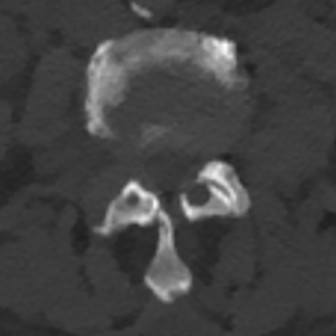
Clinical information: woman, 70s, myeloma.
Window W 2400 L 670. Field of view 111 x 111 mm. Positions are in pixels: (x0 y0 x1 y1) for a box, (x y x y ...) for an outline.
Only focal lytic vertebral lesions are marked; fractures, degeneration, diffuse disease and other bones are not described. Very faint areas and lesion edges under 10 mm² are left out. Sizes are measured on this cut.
Spine CT, axial close-up, monoenergetic 40 keV image; low-dose technique without contrast.
Region: lumbar spine.
The slice cuts parts of L3 and L4.
Vertebra: (85 28 235 300).
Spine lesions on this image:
Osteolytic lesion, 0.6 x 0.6 cm, at (192 185 209 202).